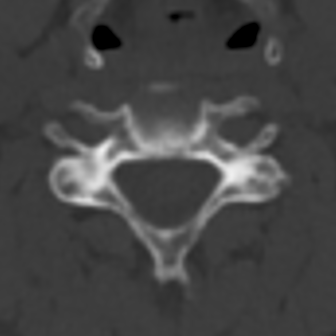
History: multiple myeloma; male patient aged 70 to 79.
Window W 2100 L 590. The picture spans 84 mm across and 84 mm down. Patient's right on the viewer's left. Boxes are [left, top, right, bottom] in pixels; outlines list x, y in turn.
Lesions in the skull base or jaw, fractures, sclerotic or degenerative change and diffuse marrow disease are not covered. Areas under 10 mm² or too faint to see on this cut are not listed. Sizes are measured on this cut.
Axial CT of the spine, zoomed in, conventional reconstruction; non-contrast, dual-layer spectral CT.
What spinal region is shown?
Region: cervical spine.
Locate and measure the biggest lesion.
No lytic lesion was outlined on this cut.